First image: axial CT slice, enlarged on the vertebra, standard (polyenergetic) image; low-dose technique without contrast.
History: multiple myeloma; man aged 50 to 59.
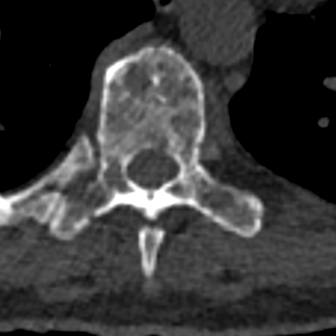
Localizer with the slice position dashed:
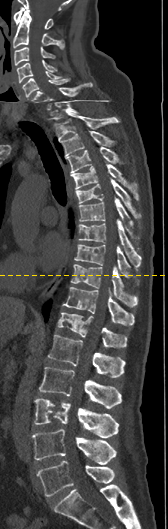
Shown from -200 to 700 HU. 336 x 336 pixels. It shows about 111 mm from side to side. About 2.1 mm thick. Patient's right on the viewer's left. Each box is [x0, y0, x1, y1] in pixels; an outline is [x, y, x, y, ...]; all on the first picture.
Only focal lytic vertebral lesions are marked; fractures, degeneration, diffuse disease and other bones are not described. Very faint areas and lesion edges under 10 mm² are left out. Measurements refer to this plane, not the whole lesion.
Levels in the slice: T9 and T10.
The vertebra's cross-section is at [50, 48, 262, 236].
Recorded lesions:
Osteolytic lesion, 14 x 10 mm, outline [134, 63, 147, 67, 149, 85, 137, 97, 133, 96, 127, 88, 121, 89, 116, 95, 110, 87, 114, 83, 120, 85, 124, 81, 127, 70]; mean about 60 HU.
Osteolytic lesion, 12 x 8 mm, seen as 3 separate areas, of which the first was measured, outline [165, 77, 172, 80, 176, 86, 187, 86, 194, 96, 182, 97, 176, 105, 172, 105, 171, 99, 163, 93, 163, 78], outline [189, 111, 197, 117, 197, 123, 191, 129, 185, 127, 175, 129, 172, 126, 172, 117, 184, 115] and [186, 135, 194, 152]; mean about 80 HU.